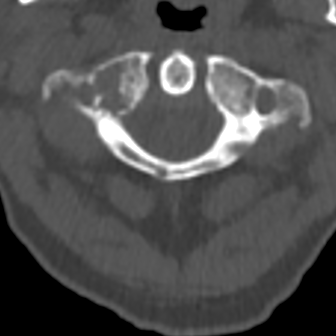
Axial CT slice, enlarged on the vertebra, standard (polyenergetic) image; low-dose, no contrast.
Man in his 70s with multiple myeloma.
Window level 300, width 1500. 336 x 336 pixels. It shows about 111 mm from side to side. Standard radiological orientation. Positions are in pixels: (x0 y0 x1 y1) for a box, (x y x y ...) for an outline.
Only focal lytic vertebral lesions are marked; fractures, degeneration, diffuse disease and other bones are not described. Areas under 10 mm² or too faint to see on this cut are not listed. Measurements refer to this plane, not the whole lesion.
Levels in the slice: C1 and C2.
C1 lies at (42 52 310 181).
Lesions:
17 mm focal lytic lesion, at (94 62 127 112); attenuation near 80 HU.
In all, one focal lytic lesion on this image.